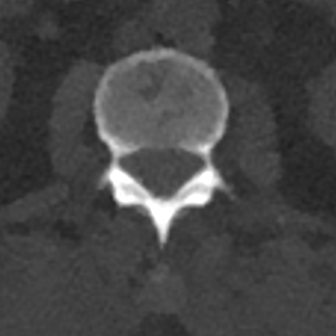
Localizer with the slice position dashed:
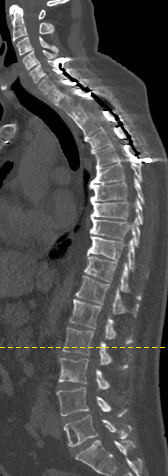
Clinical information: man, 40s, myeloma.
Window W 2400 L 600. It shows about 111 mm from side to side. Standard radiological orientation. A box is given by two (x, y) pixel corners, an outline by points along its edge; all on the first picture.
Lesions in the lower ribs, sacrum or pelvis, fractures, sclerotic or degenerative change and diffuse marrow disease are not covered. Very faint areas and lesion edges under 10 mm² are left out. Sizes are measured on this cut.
Top picture: transverse CT image centered on the spine, 40 keV virtual monoenergetic image; low-dose, no contrast.
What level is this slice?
This is L2.
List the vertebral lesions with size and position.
No lytic lesion was outlined on this cut.